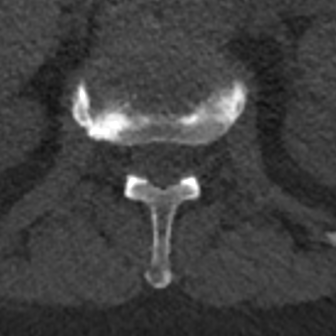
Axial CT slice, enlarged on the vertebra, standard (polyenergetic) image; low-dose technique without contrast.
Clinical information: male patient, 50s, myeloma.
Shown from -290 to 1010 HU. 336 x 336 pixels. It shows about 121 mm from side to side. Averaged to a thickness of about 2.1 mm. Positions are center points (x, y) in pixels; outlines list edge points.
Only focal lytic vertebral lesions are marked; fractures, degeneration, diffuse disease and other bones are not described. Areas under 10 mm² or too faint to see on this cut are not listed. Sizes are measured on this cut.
The slice lies in the lumbar spine.
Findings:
No focal lytic lesion is marked on this image.